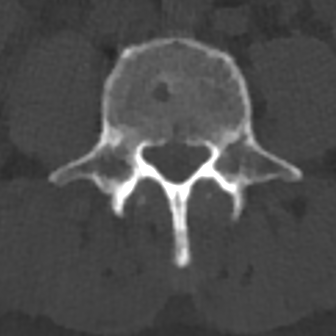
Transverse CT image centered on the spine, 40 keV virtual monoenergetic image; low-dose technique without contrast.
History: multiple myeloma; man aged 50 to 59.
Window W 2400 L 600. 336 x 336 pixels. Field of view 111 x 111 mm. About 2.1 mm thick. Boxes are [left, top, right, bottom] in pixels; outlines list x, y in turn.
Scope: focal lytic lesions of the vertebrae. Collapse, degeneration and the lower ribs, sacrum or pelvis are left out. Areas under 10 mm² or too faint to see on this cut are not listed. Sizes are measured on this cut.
Lumbar spine.
Findings:
Focal osteolytic lesion, 7 x 5 mm, at [154, 83, 169, 101].